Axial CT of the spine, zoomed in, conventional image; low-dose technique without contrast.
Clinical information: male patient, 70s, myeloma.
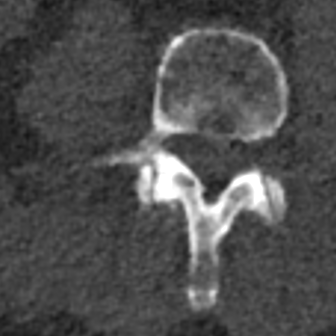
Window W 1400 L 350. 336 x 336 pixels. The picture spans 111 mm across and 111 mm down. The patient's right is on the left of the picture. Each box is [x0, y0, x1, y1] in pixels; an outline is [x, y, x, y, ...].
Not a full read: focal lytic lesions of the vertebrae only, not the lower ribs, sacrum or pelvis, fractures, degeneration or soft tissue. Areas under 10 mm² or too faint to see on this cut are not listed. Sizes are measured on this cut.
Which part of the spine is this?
Lumbar spine.
The slice cuts parts of L3 and L4.
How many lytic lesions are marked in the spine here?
Two osteolytic lesions.
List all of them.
6 by 4 mm osteolytic lesion, at [230, 71, 244, 84].
6 by 3 mm osteolytic lesion, at [239, 48, 256, 57].